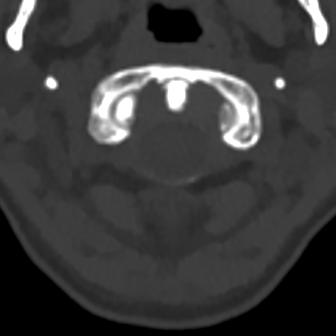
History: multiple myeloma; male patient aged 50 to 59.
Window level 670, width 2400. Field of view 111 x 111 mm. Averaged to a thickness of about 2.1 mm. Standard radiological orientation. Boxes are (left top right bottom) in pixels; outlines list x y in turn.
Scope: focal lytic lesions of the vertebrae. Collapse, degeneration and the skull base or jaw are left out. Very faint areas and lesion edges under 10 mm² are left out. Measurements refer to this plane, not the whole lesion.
Transverse CT image centered on the spine, monoenergetic 40 keV image; unenhanced low-dose dual-energy scan.
Levels in the slice: C1 and C2.
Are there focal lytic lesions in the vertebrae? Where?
No focal lytic lesion is marked on this image.